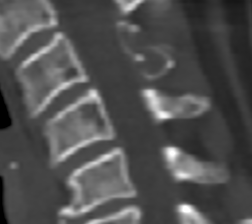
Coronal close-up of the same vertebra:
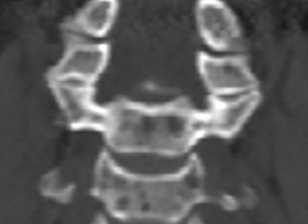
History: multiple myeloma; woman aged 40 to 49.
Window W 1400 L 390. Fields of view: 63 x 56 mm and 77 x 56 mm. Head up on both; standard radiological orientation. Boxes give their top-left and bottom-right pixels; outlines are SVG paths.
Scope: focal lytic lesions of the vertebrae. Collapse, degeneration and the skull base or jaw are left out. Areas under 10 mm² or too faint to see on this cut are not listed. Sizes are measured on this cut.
Sagittal and coronal CT close-ups of one vertebra, conventional reconstruction; unenhanced low-dose dual-energy scan.
The pictures show the cervical spine.
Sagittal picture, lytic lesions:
7 mm focal osteolytic lesion, at x1=82 y1=104 x2=104 y2=127.
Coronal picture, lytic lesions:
4 mm focal osteolytic lesion, at x1=169 y1=117 x2=183 y2=130.
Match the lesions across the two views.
Sagittal x1=82 y1=104 x2=104 y2=127 matches coronal x1=169 y1=117 x2=183 y2=130; AP 6 mm, transverse 4 mm, craniocaudal 6 mm.